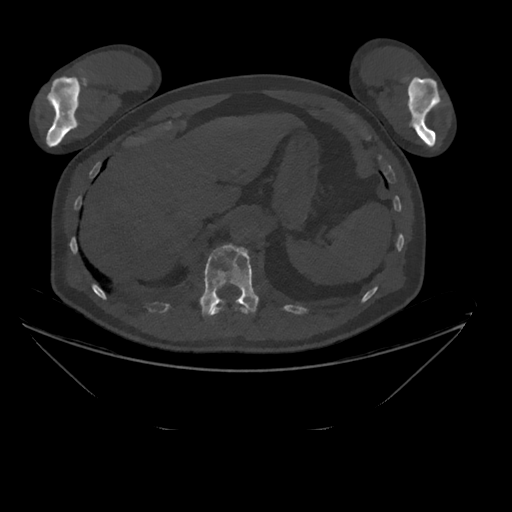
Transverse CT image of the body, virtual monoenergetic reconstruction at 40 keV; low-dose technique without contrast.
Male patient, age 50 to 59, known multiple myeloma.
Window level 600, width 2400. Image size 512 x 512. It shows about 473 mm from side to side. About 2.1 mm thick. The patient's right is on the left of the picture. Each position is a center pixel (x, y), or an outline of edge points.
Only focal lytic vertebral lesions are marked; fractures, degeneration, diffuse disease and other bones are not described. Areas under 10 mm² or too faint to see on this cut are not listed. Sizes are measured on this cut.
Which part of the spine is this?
The slice lies in the thoracic and lumbar spine.
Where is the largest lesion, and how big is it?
23 x 15 mm osteolytic lesion, in 3 parts (size of the first), center (221, 263), center (241, 262) and center (230, 255).
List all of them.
- 12 x 6 mm osteolytic lesion, at center (211, 284).
- 23 x 15 mm osteolytic lesion, in 3 parts (size of the first), center (221, 263), center (241, 262) and center (230, 255).
- 8 x 5 mm osteolytic lesion, at center (246, 299).